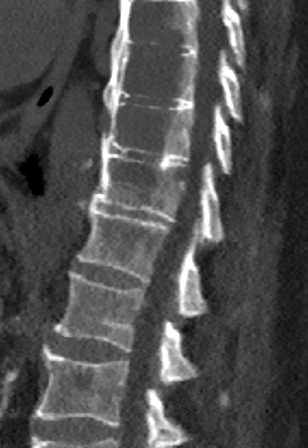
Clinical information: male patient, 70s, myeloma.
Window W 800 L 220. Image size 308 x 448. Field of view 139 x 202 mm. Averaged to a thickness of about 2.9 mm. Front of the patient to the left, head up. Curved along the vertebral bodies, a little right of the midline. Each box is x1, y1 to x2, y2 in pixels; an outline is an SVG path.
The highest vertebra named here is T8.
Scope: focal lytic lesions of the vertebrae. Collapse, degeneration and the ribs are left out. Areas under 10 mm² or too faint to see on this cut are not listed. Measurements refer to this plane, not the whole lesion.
Spine CT, sagittal reformat, monoenergetic 80 keV image; unenhanced low-dose dual-energy scan.
The image shows T8 to L3.
Vertebrae:
T8: x1=112 y1=0 x2=245 y2=67; T9: x1=103 y1=49 x2=243 y2=121; T10: x1=101 y1=96 x2=230 y2=172; T11: x1=92 y1=149 x2=223 y2=241; T12: x1=77 y1=203 x2=204 y2=316; L1: x1=55 y1=273 x2=194 y2=383; L2: x1=36 y1=347 x2=185 y2=447; L3: x1=32 y1=438 x2=117 y2=447
Spine lesions on this image:
- Partly shown focal lytic lesion, outline M136 0L170 2L171 15L165 17V24L171 29L178 30L182 42L176 46L160 45L156 41L134 46L129 35V18L131 6Z.
- 30 mm focal lytic lesion, outline M133 52L180 55L182 62L174 78L178 93L175 97L129 94L123 89L125 70Z.
- 27 mm focal lytic lesion, outline M127 105L164 110L169 114V127L163 136L161 150L125 146L116 140L118 108Z.
- 21 mm focal lytic lesion, in 2 parts (size of the first), x1=110 y1=162 x2=156 y2=189 and x1=139 y1=191 x2=150 y2=202.
- 6 mm focal lytic lesion, at x1=176 y1=169 x2=185 y2=180.
- 9 mm focal lytic lesion, at x1=75 y1=373 x2=91 y2=389.